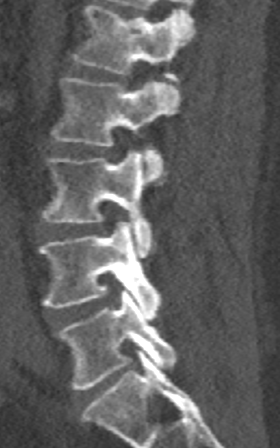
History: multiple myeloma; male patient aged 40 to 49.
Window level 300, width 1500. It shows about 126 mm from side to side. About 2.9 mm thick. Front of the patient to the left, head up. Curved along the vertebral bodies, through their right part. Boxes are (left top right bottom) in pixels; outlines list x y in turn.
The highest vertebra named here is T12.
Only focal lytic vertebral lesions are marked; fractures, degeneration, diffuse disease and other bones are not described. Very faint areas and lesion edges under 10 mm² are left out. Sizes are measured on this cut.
Spine CT, sagittal reformat, conventional image; low-dose technique without contrast.
Levels shown: T12 to L5.
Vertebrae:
T12: (109 0 195 37); L1: (72 5 184 78); L2: (53 78 180 178); L3: (42 152 151 257); L4: (40 221 160 320); L5: (58 292 175 389)
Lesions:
No lytic lesion is recorded on this cut.